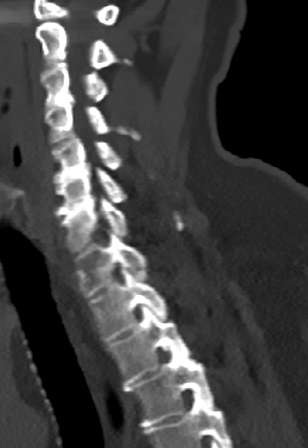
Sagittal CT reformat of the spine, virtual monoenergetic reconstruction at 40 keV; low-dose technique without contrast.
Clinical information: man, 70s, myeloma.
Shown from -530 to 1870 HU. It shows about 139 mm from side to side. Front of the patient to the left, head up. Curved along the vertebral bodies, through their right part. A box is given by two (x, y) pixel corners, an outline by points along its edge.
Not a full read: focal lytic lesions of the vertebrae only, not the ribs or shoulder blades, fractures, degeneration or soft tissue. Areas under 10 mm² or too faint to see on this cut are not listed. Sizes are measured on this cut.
Levels shown: C1 to T5.
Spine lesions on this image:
Osteolytic lesion, 4 x 3 mm, at (152, 379)-(161, 385).
Summary: one osteolytic lesion.